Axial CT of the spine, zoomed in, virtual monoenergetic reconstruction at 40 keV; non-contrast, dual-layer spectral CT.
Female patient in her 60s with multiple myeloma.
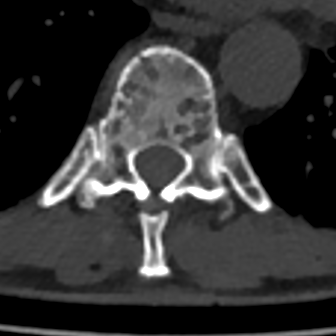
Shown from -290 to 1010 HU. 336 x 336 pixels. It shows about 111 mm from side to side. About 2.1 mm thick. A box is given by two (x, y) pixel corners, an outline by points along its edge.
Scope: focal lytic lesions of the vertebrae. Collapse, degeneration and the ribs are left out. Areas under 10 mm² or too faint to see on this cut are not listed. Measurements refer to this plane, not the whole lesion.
Region: thoracic spine.
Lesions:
| Finding | Size | Location |
|---|---|---|
| lytic lesion | 5 mm | (111, 119)-(119, 133) |
| lytic lesion | 12 mm | outline (127, 81) (154, 90) (157, 97) (155, 99) (145, 97) (137, 90) (130, 92) (130, 97) (127, 97) (123, 91) (123, 86) |
| lytic lesion | 9 mm | (141, 57)-(158, 80) |
| lytic lesion | 14 mm | in 2 parts (size of the first), outline (205, 116) (211, 117) (205, 127) (208, 137) (199, 144) (193, 145) (190, 150) (180, 147) (182, 135) (174, 132) (174, 126) (186, 125) (189, 128) (188, 135) (191, 137) (194, 135) (192, 123) (194, 120) and (177, 98)-(210, 115) |